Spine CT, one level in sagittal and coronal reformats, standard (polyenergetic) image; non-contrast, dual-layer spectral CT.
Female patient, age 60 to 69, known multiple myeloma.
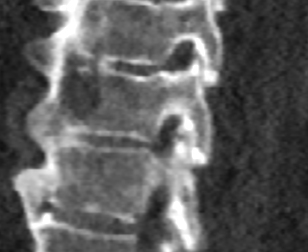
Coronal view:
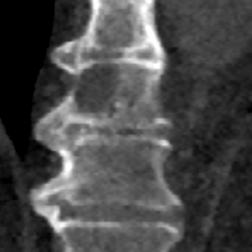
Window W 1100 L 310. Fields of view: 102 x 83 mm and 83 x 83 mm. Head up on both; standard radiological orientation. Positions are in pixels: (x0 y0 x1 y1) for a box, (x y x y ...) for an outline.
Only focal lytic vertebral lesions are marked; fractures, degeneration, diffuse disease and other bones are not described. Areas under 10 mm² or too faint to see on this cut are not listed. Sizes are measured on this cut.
The pictures show the thoracic spine.
Centered on T10. Neighbors in view: T9, T11 and T12.
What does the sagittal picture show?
- Focal osteolytic lesion, 2.2 x 1.5 cm, outline (72 69 75 69 81 76 90 76 93 71 96 71 102 83 112 76 123 78 125 83 123 87 103 84 100 87 101 100 97 107 82 117 78 117 63 102 63 90 69 71).
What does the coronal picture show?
- Focal osteolytic lesion, 1.8 x 1.2 cm, at (75 65 118 110).
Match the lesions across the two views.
The lesion at (63 69 125 117) (sagittal) is the one at (75 65 118 110) (coronal): 21 mm front to back, 14 mm side to side, 16 mm tall.